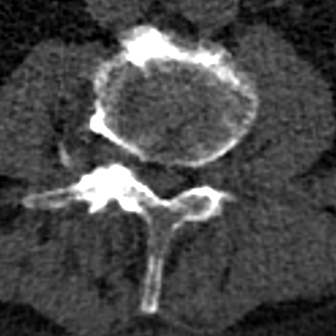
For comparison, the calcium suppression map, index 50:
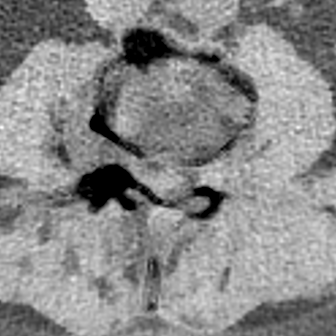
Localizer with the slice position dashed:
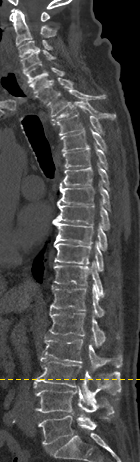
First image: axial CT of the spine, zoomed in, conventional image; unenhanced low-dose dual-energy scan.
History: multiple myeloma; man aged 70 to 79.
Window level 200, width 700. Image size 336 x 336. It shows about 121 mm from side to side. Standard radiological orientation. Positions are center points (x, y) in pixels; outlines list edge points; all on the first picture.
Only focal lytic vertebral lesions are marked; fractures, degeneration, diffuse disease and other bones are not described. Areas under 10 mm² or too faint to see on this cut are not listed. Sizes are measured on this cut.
This is L3.
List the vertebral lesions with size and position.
Focal lytic lesion, 22 x 9 mm, at center (130, 106). 11 x 8 mm focal lytic lesion, at center (164, 219).
Summary: two focal lytic lesions. Largest: 22 x 9 mm.